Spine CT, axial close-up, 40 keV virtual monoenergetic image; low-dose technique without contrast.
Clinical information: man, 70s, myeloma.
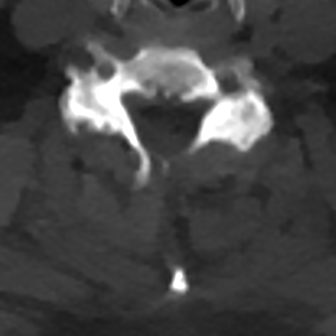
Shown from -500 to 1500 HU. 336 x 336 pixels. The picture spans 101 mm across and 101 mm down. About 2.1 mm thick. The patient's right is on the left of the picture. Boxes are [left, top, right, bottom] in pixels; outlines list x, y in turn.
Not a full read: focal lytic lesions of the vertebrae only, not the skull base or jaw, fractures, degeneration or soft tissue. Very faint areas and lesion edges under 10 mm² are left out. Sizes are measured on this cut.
The slice lies in the cervical spine.
Vertebra: [62, 44, 272, 183].
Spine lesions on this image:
No focal lytic lesion is marked on this image.